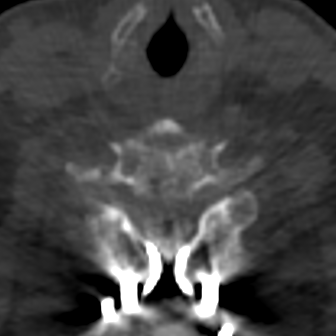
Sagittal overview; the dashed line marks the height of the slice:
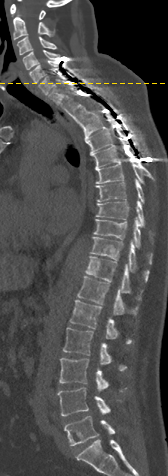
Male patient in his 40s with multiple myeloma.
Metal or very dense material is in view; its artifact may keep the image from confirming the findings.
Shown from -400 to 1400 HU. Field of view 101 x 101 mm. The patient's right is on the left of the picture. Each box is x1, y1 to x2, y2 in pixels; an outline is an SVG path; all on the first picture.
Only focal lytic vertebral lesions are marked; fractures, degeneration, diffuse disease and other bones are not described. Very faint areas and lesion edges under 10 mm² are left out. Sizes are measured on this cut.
First image: axial CT of the spine, zoomed in, conventional reconstruction; non-contrast, dual-layer spectral CT.
The slice cuts parts of C5, C6 and C7.
Spine lesions on this image:
No focal lytic lesion is marked on this image.